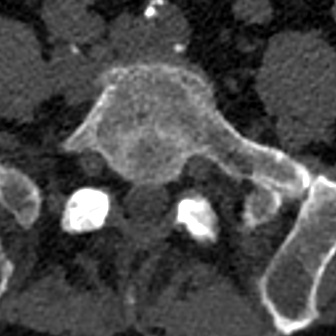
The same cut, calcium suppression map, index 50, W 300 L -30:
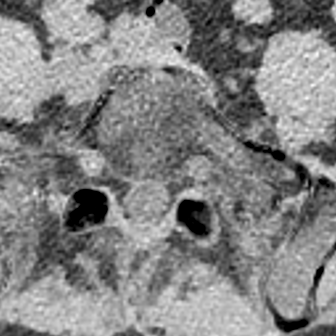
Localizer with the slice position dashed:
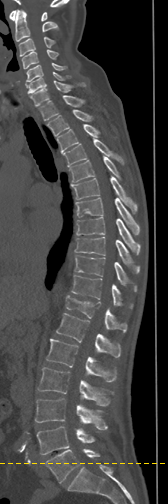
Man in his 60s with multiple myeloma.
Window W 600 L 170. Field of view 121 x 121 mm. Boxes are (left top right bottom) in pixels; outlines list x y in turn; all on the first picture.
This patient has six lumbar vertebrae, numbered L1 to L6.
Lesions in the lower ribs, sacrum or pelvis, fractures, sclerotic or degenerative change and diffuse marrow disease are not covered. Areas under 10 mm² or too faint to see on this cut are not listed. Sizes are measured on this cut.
Top picture: transverse CT image centered on the spine, 80 keV virtual monoenergetic image; low-dose, no contrast.
The slice passes through L6.
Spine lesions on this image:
No focal lytic lesion is marked on this image.